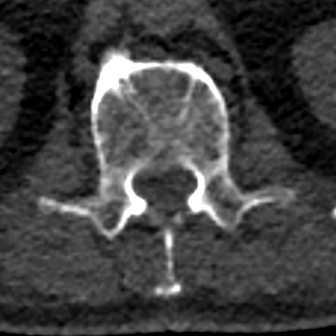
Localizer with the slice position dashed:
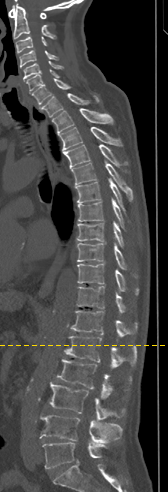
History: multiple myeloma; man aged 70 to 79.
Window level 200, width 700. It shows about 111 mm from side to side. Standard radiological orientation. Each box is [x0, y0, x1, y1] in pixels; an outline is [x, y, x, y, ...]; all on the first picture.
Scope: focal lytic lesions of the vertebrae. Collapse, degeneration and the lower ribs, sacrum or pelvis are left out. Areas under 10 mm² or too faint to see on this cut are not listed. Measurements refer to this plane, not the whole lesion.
Top picture: transverse CT image centered on the spine, conventional image; unenhanced low-dose dual-energy scan.
This is L1.
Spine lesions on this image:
| Label | Size on this cut | Position |
|---|---|---|
| osteolytic lesion | 7 x 5 mm | [128, 137, 146, 157] |